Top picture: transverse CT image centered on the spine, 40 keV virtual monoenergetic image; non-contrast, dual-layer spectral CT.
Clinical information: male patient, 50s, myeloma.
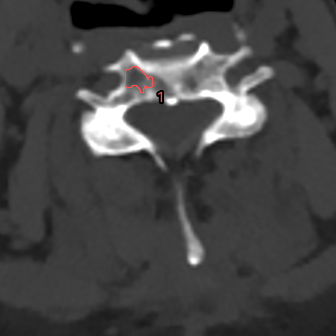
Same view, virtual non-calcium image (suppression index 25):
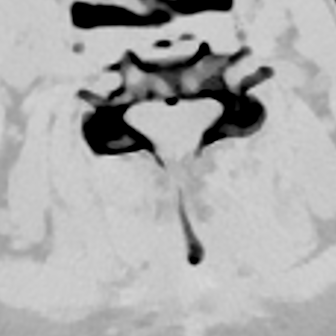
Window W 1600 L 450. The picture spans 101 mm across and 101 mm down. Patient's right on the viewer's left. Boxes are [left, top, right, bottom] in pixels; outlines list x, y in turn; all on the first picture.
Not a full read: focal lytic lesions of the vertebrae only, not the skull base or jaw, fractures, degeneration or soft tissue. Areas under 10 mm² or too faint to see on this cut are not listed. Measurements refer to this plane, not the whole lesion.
Cervical spine.
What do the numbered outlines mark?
1. Focal lytic lesion, 9 by 6 mm, at [126, 67, 151, 91].